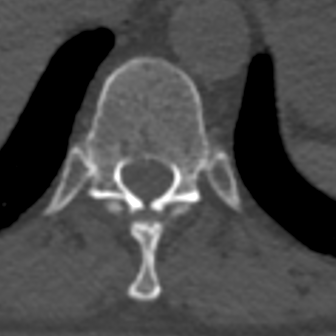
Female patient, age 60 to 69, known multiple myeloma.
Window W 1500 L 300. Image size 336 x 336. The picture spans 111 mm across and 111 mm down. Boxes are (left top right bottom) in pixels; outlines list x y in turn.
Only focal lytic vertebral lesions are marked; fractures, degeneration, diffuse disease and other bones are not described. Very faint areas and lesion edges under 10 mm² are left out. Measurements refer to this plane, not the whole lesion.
Spine CT, axial close-up, conventional image; low-dose technique without contrast.
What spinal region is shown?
Region: thoracic spine.
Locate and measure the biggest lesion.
- Focal osteolytic lesion, 4 by 2 mm, at (120 139 127 152).